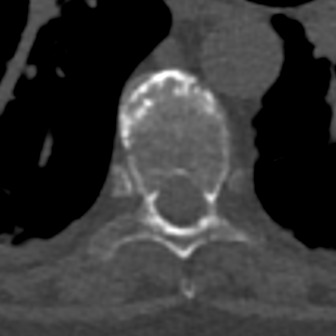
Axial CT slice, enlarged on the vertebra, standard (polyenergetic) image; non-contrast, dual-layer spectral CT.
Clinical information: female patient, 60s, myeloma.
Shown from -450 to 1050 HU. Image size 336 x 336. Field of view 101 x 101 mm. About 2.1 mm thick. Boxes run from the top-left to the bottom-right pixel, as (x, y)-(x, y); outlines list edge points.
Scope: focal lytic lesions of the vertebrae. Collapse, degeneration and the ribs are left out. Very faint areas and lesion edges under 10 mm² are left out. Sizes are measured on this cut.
The slice lies in the thoracic spine.
The vertebra's cross-section is at (90, 90)-(255, 258).
Lesions:
No lytic lesion was outlined on this cut.